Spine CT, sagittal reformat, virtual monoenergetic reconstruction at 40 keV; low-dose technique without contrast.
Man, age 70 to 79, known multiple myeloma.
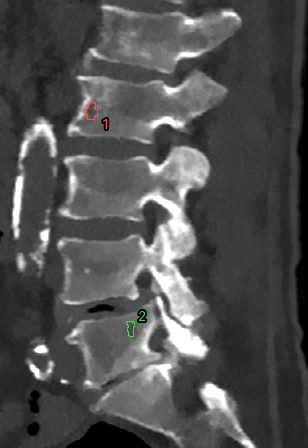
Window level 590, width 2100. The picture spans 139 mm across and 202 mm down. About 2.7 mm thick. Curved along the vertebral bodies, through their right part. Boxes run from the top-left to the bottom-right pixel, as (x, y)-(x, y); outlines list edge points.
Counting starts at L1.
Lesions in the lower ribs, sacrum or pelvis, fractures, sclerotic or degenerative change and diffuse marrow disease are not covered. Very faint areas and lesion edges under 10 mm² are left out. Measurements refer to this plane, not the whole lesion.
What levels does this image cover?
Levels shown: L1 to L5.
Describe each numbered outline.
1. 7 x 4 mm focal lytic lesion, at (87, 103)-(96, 118).
2. 6 x 3 mm focal lytic lesion, at (127, 322)-(133, 335).